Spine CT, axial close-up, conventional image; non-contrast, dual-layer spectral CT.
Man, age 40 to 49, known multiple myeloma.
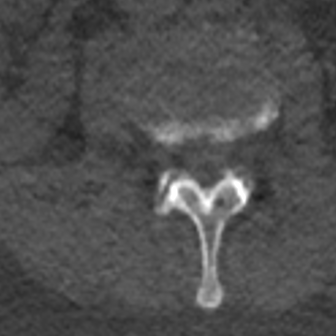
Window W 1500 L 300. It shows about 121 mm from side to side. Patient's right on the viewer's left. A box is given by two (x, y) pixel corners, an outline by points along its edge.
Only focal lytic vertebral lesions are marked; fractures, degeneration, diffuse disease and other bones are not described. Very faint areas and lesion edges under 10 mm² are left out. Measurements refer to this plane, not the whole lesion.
The slice lies in the lumbar spine.
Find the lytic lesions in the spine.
No lytic lesion is recorded on this cut.